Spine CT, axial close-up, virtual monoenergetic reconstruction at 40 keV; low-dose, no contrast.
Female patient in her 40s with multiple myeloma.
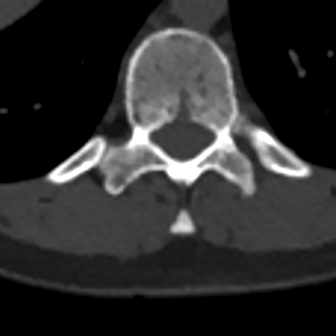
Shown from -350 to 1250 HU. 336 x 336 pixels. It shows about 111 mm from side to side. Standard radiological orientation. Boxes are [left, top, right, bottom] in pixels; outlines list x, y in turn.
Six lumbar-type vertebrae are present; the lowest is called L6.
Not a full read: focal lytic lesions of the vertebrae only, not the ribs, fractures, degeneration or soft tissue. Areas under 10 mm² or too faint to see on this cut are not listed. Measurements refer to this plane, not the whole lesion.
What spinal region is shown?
Thoracic spine.
Vertebra: [101, 28, 253, 193].
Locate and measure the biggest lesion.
12 x 4 mm osteolytic lesion, outline [181, 88, 184, 88, 187, 94, 185, 100, 187, 121, 175, 122, 174, 118, 180, 108].
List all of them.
6 x 2 mm osteolytic lesion, at [171, 34, 187, 42].
12 x 4 mm osteolytic lesion, outline [181, 88, 184, 88, 187, 94, 185, 100, 187, 121, 175, 122, 174, 118, 180, 108].